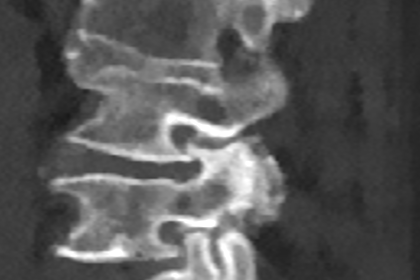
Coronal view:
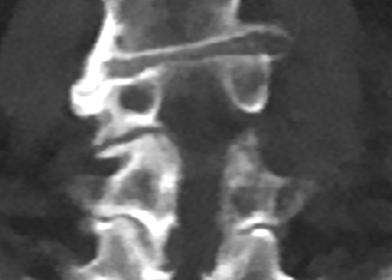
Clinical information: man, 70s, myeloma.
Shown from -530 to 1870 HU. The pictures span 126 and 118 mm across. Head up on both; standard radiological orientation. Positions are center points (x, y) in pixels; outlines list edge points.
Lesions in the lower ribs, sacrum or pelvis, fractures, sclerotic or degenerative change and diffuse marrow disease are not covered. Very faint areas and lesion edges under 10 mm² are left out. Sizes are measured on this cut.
Two enlarged CT reformats of a vertebra, sagittal then coronal, 40 keV virtual monoenergetic image; non-contrast, dual-layer spectral CT.
Region: lumbar spine.
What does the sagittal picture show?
- 9 x 6 mm focal lytic lesion, at center (210, 109).
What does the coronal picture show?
- 8 x 6 mm focal lytic lesion, at center (133, 99).
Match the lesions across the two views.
Sagittal center (210, 109) matches coronal center (133, 99); AP 8 mm, transverse 8 mm, craniocaudal 8 mm.